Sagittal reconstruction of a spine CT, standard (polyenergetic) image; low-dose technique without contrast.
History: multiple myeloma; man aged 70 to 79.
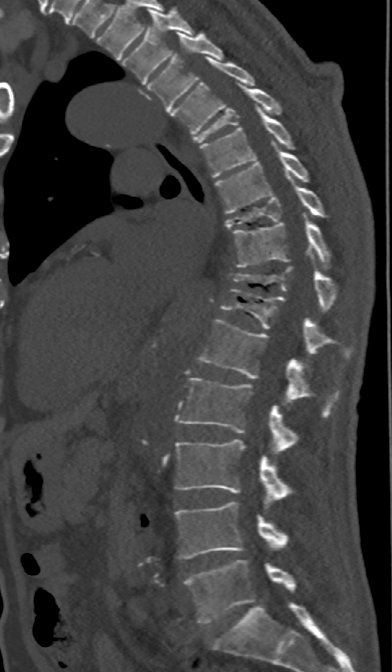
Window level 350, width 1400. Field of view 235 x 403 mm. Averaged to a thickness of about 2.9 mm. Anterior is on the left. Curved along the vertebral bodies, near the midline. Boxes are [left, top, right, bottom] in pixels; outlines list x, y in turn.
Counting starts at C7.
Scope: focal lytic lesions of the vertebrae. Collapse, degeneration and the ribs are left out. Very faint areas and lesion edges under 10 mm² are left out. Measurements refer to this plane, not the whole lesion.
Levels shown: C7 to L5.
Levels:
C7: [49, 0, 80, 20]
T1: [66, 0, 115, 37]
T2: [97, 0, 163, 59]
T3: [122, 8, 192, 84]
T4: [148, 33, 223, 112]
T5: [171, 57, 254, 134]
T6: [193, 85, 282, 142]
T7: [200, 108, 295, 176]
T8: [215, 143, 308, 213]
T9: [226, 187, 324, 226]
T10: [233, 221, 331, 266]
T11: [234, 251, 336, 311]
T12: [221, 290, 350, 355]
L1: [198, 319, 337, 416]
L2: [175, 377, 296, 451]
L3: [175, 440, 290, 505]
L4: [175, 502, 287, 558]
L5: [184, 560, 295, 622]
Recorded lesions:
5 x 3 mm focal lytic lesion, at [127, 64, 135, 68]. Focal lytic lesion, 8 x 4 mm, at [183, 117, 194, 124]. Focal lytic lesion, 8 x 4 mm, at [242, 235, 251, 245].
Summary: three focal lytic lesions.